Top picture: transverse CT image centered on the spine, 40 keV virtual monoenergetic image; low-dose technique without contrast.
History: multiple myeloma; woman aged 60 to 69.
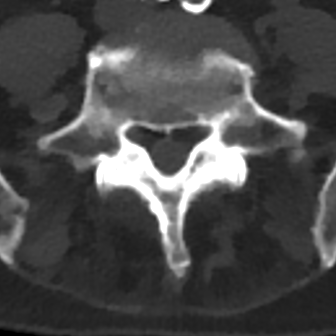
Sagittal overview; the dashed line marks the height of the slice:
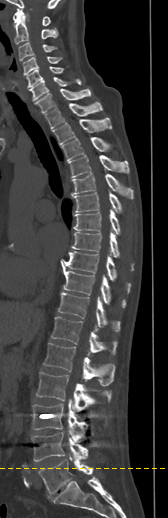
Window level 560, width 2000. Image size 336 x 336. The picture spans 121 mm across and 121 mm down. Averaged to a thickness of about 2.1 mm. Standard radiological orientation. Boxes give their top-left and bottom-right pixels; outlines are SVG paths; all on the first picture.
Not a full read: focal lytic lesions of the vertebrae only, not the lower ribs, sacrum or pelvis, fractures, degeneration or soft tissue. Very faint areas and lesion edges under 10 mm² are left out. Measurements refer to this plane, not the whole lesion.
Level: L5.
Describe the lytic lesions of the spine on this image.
- 6 by 5 mm osteolytic lesion, at x1=227 y1=81 x2=241 y2=94.